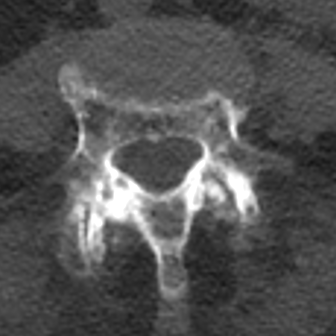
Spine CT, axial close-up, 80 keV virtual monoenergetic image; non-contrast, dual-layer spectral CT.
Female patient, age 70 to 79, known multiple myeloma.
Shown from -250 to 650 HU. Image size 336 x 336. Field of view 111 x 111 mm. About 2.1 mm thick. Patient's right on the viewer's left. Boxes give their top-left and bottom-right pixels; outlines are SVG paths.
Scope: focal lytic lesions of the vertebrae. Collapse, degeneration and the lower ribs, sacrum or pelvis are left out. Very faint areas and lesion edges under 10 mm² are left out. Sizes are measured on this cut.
Lumbar spine.
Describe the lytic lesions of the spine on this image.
| Label | Size on this cut | Position |
|---|---|---|
| focal osteolytic lesion | 11 x 8 mm | x1=85 y1=102 x2=109 y2=133 |
| focal osteolytic lesion | 9 x 4 mm | x1=134 y1=115 x2=160 y2=129 |